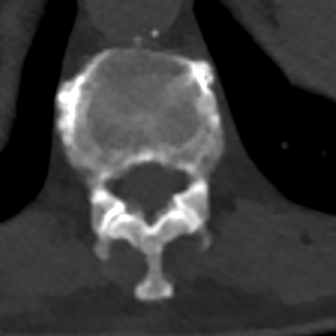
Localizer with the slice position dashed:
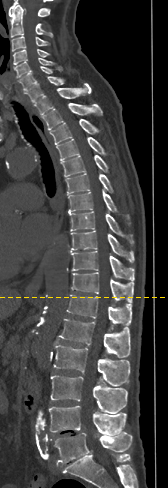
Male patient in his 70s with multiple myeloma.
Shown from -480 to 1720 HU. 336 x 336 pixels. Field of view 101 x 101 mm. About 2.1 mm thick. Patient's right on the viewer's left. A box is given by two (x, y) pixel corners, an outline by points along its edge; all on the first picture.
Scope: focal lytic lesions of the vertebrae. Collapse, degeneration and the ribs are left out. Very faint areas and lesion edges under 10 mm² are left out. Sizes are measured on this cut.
Top picture: axial CT slice, enlarged on the vertebra, 40 keV virtual monoenergetic image; non-contrast, dual-layer spectral CT.
Levels in the slice: T11 and T12.
Recorded lesions:
No lytic lesion was outlined on this cut.